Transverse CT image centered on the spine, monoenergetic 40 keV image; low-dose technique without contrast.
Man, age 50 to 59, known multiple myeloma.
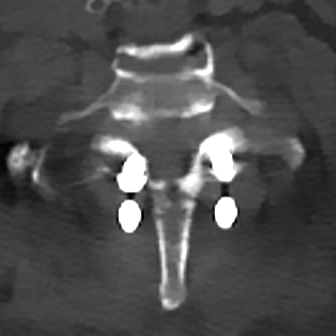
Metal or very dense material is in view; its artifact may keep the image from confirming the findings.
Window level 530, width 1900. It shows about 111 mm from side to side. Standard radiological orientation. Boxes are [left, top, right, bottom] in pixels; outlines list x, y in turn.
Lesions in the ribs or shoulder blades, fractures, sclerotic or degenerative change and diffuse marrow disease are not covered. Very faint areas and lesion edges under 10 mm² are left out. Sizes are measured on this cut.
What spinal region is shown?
Region: cervical and thoracic spine.
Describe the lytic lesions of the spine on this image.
No lytic lesion is recorded on this cut.